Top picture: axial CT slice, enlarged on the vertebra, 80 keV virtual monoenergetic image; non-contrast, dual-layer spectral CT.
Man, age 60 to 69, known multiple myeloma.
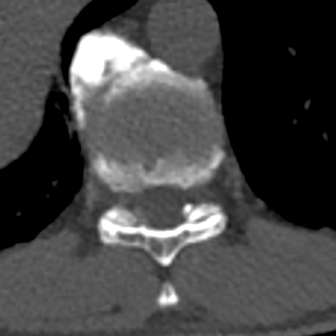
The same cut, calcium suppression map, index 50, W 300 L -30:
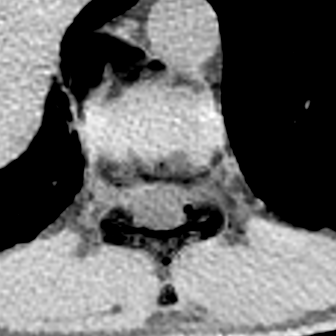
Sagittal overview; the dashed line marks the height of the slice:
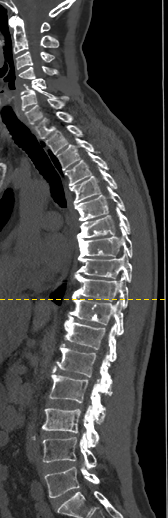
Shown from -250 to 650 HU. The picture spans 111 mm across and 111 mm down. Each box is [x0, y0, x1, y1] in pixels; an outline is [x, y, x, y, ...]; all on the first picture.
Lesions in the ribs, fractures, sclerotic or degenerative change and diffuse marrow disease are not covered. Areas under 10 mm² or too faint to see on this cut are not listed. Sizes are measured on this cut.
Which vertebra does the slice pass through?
Levels in the slice: T9, T10 and T11.
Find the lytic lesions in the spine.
No lytic lesion was outlined on this cut.